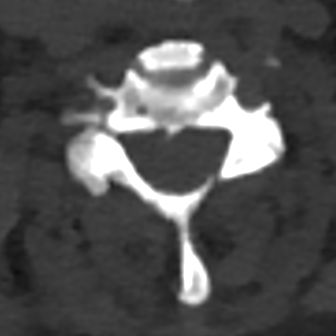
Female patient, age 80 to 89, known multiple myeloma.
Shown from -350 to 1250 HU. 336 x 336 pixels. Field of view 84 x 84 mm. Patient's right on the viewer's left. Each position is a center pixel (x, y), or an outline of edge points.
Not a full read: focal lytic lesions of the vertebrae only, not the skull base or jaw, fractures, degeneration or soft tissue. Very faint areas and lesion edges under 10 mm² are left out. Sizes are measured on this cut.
Spine CT, axial close-up, virtual monoenergetic reconstruction at 40 keV; low-dose, no contrast.
Cervical spine.
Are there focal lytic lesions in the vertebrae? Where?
No focal lytic lesion is marked on this image.